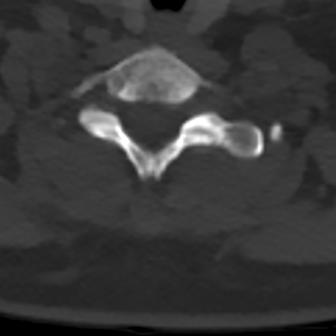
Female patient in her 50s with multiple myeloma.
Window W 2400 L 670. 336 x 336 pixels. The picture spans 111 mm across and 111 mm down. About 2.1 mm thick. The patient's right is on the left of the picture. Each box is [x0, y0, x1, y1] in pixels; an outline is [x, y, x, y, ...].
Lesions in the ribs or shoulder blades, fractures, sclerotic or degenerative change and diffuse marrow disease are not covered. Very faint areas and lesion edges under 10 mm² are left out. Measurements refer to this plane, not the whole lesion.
Axial CT of the spine, zoomed in, 40 keV virtual monoenergetic image; non-contrast, dual-layer spectral CT.
The slice lies in the cervical and thoracic spine.
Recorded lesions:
12 by 5 mm focal lytic lesion, at [113, 59, 140, 88].
Summary: one focal lytic lesion.